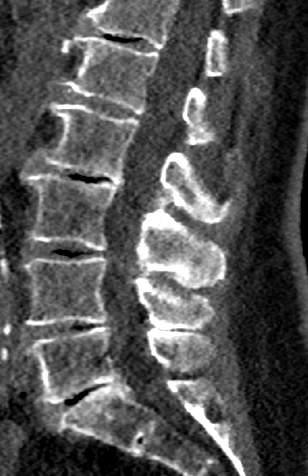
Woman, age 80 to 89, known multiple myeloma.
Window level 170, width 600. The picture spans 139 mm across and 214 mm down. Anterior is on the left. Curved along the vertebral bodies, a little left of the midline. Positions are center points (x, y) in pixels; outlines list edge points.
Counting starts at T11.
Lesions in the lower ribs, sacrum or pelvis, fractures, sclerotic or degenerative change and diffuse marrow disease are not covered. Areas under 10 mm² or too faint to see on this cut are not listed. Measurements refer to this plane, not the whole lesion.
Spine CT, sagittal reformat, standard (polyenergetic) image; low-dose, no contrast.
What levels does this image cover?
Levels shown: T11 to L5.
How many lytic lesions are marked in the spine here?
Two lytic lesions.
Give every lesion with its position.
- Lytic lesion, 0.6 x 0.3 cm, at center (53, 195).
- Lytic lesion, 0.7 x 0.5 cm, at center (46, 269).